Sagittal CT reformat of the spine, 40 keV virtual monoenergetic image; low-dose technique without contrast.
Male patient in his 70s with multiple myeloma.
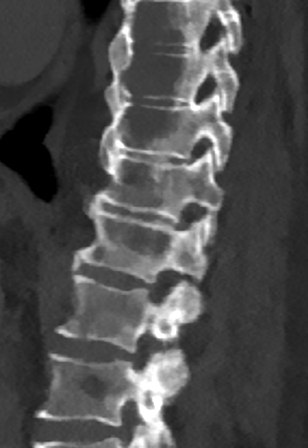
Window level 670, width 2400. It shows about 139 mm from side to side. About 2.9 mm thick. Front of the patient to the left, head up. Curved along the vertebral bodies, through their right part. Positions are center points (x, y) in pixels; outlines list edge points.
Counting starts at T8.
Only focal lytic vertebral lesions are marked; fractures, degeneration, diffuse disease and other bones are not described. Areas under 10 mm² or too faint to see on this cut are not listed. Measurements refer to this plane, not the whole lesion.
Levels shown: T8 to L3.
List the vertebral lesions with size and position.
26 by 20 mm focal lytic lesion, outline (140, 2) (165, 2) (166, 16) (170, 26) (181, 33) (182, 40) (170, 45) (155, 41) (152, 45) (133, 46) (135, 41) (133, 21) (137, 4).
28 by 19 mm focal lytic lesion, outline (137, 52) (152, 52) (181, 60) (180, 74) (173, 82) (173, 93) (138, 94) (130, 91) (122, 81) (122, 72) (131, 64).
24 by 19 mm focal lytic lesion, outline (131, 106) (165, 110) (168, 120) (166, 133) (154, 136) (150, 140) (144, 139) (144, 148) (127, 145) (124, 139) (134, 140) (128, 132) (128, 120) (124, 117) (126, 110).
15 by 11 mm focal lytic lesion, outline (126, 163) (143, 163) (148, 167) (141, 170) (139, 173) (146, 175) (152, 180) (146, 180) (144, 186) (137, 186) (133, 183) (127, 184) (122, 179) (128, 172) (124, 169) (124, 164).
6 by 4 mm focal lytic lesion, at center (98, 252).
19 by 12 mm focal lytic lesion, outline (134, 226) (147, 229) (151, 239) (156, 237) (159, 232) (166, 235) (168, 240) (162, 252) (154, 252) (149, 245) (143, 245) (142, 252) (131, 249) (126, 240) (135, 233) (133, 230) (128, 229) (129, 227).
13 by 9 mm focal lytic lesion, outline (90, 375) (96, 376) (105, 385) (102, 393) (103, 398) (101, 400) (90, 396) (80, 387) (79, 382).